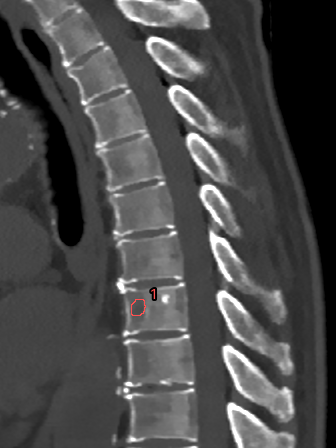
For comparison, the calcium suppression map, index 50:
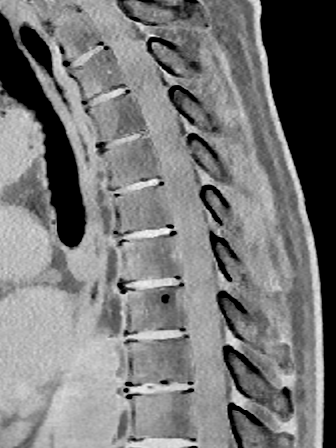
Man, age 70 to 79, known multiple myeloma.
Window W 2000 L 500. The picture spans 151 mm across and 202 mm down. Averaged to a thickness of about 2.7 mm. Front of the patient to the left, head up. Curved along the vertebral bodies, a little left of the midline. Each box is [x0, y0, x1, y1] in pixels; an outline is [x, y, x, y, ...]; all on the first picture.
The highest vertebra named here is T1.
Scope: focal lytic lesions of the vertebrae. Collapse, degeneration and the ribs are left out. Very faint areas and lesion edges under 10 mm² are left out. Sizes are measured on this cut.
Top picture: sagittal reconstruction of a spine CT, 40 keV virtual monoenergetic image; low-dose, no contrast.
Levels shown: T1 to T10.
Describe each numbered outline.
1. Focal lytic lesion, 0.8 x 0.6 cm, at [132, 300, 144, 314].